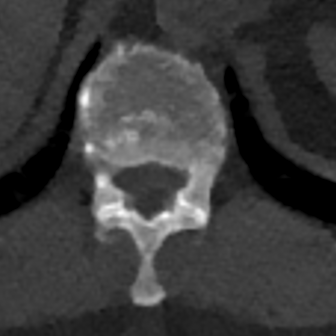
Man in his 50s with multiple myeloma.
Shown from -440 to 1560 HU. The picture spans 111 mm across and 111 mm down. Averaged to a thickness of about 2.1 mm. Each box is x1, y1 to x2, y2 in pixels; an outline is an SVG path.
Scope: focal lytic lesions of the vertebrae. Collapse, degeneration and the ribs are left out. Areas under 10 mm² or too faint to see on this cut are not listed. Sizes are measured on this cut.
Axial CT slice, enlarged on the vertebra, 40 keV virtual monoenergetic image; low-dose technique without contrast.
Region: thoracic spine.
Levels in the slice: T11 and T12.
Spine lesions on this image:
No lytic lesion is recorded on this cut.